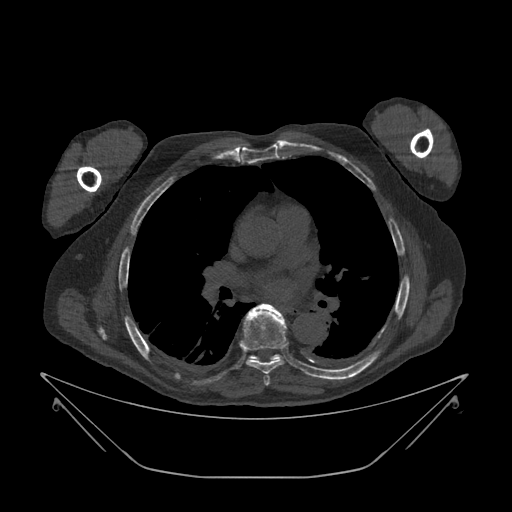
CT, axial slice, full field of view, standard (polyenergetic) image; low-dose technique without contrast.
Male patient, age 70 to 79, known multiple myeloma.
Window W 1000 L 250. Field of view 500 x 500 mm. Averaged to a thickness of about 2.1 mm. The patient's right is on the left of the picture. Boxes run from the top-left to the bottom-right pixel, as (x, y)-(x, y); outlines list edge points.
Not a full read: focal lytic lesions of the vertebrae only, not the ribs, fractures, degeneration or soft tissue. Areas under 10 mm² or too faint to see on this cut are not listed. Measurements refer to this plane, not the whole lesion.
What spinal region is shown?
Region: thoracic spine.
The vertebra's cross-section is at (243, 304)-(285, 373).
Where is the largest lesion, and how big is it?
No lytic lesion was outlined on this cut.